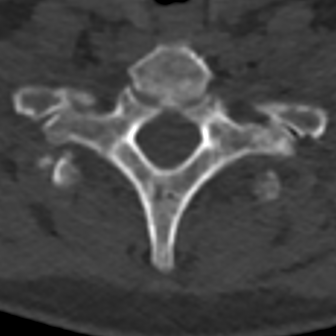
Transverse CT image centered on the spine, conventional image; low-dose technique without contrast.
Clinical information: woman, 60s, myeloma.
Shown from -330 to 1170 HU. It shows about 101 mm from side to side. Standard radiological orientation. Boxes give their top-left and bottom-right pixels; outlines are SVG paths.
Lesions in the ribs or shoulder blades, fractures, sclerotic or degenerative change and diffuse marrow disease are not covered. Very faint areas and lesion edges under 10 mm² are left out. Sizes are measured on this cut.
Cervical and thoracic spine.
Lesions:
No lytic lesion was outlined on this cut.